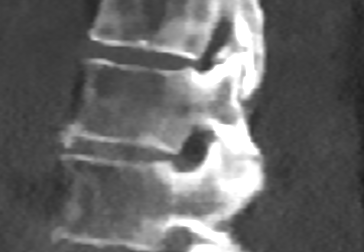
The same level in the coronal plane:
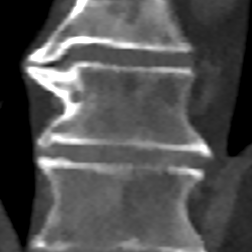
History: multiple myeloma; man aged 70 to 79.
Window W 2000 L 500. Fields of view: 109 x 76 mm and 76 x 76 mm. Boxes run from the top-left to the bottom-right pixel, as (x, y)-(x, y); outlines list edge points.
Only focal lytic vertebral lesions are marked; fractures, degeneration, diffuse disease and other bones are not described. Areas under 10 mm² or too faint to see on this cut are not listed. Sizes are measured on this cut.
Spine CT, one level in sagittal and coronal reformats, virtual monoenergetic reconstruction at 40 keV; non-contrast, dual-layer spectral CT.
Thoracic spine.
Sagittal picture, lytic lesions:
Osteolytic lesion, partly visible, outline (143, 0) (167, 0) (164, 17) (154, 33) (142, 30) (146, 22). 9 x 7 mm osteolytic lesion, outline (105, 67) (116, 73) (116, 91) (108, 97) (98, 95) (94, 86) (98, 71).
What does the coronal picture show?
18 x 9 mm osteolytic lesion, seen as 2 separate areas, of which the first was measured, outline (166, 78) (183, 81) (173, 105) (165, 104) (152, 114) (143, 114) (140, 113) (140, 109) (135, 111) (130, 107) (139, 106) (138, 101) (149, 91) (157, 90) (159, 80) and (123, 75)-(135, 90).